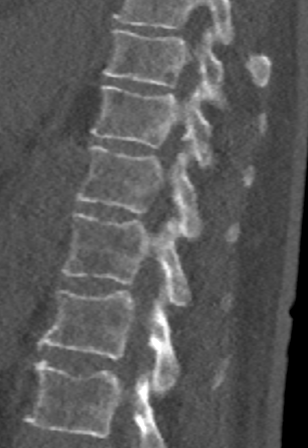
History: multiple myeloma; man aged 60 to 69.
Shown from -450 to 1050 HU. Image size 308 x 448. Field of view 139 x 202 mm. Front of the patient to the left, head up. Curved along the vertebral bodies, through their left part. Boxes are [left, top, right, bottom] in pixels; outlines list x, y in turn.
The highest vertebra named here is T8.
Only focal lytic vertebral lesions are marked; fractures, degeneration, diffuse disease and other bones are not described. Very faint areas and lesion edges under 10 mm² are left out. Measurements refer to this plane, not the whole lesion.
Sagittal reconstruction of a spine CT, conventional reconstruction; unenhanced low-dose dual-energy scan.
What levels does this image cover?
Vertebrae in view: T8 to L2.
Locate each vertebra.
T8: [114, 0, 269, 85]; T9: [103, 30, 223, 105]; T10: [92, 86, 249, 177]; T11: [77, 146, 237, 240]; T12: [61, 213, 230, 306]; L1: [38, 290, 223, 394]; L2: [25, 361, 165, 447]
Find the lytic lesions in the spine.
- 1.2 x 0.8 cm lytic lesion, at [116, 49, 138, 72].
- 0.8 x 0.4 cm lytic lesion, at [98, 120, 110, 133].
- 0.7 x 0.5 cm lytic lesion, at [112, 92, 123, 104].
- 1.3 x 1.0 cm lytic lesion, in 2 parts (size of the first), [82, 251, 108, 273] and [79, 235, 89, 241].